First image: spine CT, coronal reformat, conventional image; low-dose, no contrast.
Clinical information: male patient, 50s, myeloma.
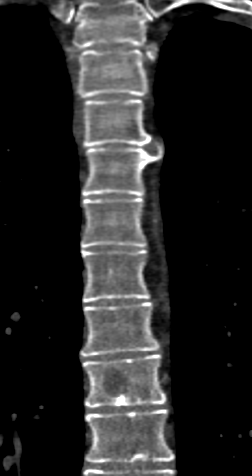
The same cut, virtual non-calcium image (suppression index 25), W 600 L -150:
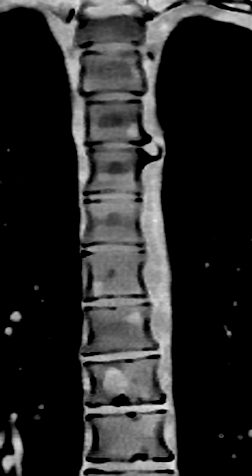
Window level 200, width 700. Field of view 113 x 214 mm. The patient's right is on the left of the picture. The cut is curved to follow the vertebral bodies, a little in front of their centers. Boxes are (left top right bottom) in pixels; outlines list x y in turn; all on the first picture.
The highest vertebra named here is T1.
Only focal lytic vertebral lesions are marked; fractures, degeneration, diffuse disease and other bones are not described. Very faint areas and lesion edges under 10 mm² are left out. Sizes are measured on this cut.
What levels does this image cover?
The image shows T1 to T10.
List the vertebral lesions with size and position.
Focal lytic lesion, partly visible, at (86 0 132 15); about 90 HU inside.
Focal lytic lesion, 6 x 5 mm, at (127 123 137 135).
Focal lytic lesion, 13 x 11 mm, at (103 368 126 394); about 60 HU inside.
Focal lytic lesion, 4 x 3 mm, at (142 389 148 398).